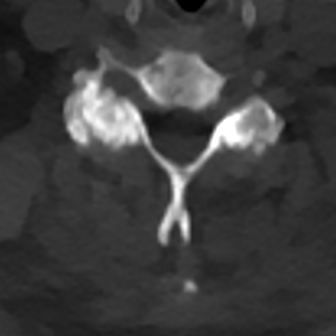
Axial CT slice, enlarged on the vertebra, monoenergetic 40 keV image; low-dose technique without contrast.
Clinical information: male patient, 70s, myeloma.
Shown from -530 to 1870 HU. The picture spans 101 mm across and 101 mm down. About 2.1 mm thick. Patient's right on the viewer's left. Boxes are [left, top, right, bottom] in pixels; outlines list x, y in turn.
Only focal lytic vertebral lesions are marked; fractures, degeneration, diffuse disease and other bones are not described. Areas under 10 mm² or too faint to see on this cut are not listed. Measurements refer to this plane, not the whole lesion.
Region: cervical spine.
The slice cuts parts of C5 and C6.
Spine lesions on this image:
No focal lytic lesion is marked on this image.